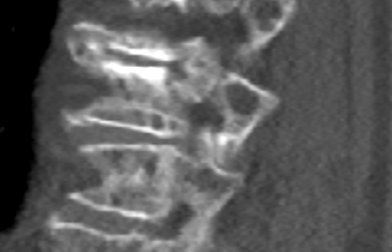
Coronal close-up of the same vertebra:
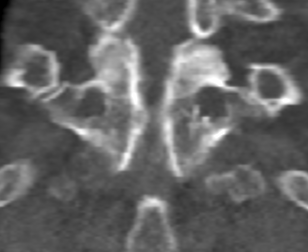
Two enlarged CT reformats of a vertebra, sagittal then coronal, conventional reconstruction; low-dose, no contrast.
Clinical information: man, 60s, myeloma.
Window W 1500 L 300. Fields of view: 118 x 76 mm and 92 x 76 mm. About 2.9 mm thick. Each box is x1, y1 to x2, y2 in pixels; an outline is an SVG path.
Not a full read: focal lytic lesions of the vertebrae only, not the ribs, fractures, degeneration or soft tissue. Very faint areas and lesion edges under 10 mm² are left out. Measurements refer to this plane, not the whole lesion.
Region: thoracic spine.
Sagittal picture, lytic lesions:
Focal lytic lesion, 7 x 6 mm, outline M241 93H247L255 98V103L246 113L233 105L234 99Z.
Focal lytic lesion, 7 x 5 mm, seen as 2 separate areas, of which the first was measured, x1=193 y1=170 x2=216 y2=188 and x1=145 y1=160 x2=154 y2=175.
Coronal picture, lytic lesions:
Focal lytic lesion, 7 x 6 mm, outline M89 95H96L103 109L98 113L85 115L79 111V106Z.
Focal lytic lesion, 10 x 8 mm, outline M210 87L224 98V113L219 116L203 113L199 102L200 93Z; about -40 HU inside.
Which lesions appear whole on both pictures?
The lesion at x1=233 y1=93 x2=255 y2=113 (sagittal) is the one at x1=79 y1=95 x2=103 y2=115 (coronal): 7 mm front to back, 7 mm side to side, 6 mm tall.